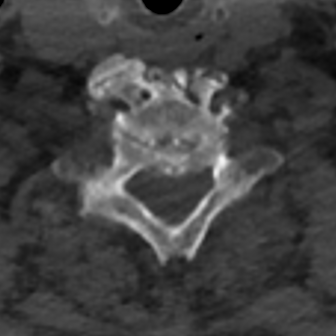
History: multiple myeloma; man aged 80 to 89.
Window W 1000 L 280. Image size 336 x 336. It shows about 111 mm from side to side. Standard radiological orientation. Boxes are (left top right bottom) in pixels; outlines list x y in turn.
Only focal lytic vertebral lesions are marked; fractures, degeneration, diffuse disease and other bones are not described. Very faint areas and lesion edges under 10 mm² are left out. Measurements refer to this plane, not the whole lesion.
Axial CT slice, enlarged on the vertebra, conventional reconstruction; low-dose technique without contrast.
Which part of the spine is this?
Region: cervical spine.
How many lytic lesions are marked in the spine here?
No lytic lesion is recorded on this cut.